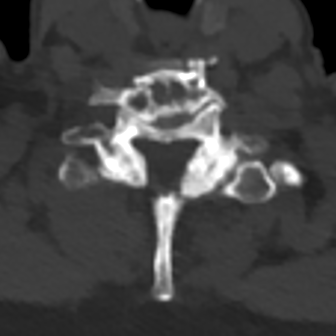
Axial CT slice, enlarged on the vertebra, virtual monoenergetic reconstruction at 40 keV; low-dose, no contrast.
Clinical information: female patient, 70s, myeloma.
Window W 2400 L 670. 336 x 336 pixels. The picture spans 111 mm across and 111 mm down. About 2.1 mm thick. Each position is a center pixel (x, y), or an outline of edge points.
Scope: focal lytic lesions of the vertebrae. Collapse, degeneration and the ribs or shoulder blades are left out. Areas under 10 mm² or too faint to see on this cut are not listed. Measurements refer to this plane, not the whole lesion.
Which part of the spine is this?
The slice lies in the cervical and thoracic spine.
Levels in the slice: C6, C7 and T1.
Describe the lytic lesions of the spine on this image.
- 12 by 8 mm focal osteolytic lesion, in 2 parts (size of the first), outline (155, 82) (161, 82) (166, 87) (173, 82) (178, 82) (185, 88) (186, 93) (182, 98) (173, 99) (165, 105) (157, 104) (151, 88) and center (139, 101).